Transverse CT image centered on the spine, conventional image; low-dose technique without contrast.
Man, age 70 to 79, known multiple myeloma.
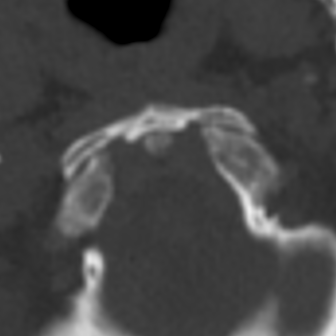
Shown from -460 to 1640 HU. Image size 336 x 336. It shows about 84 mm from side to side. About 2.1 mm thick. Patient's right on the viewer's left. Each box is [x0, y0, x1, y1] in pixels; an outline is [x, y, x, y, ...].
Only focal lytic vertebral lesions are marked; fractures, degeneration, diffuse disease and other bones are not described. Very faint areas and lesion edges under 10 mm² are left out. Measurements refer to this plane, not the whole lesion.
Level: C1.
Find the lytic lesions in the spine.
No lytic lesion was outlined on this cut.